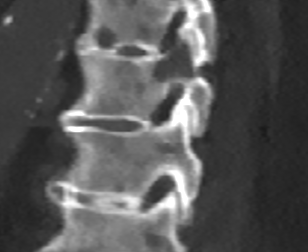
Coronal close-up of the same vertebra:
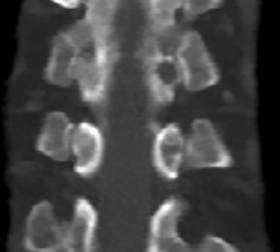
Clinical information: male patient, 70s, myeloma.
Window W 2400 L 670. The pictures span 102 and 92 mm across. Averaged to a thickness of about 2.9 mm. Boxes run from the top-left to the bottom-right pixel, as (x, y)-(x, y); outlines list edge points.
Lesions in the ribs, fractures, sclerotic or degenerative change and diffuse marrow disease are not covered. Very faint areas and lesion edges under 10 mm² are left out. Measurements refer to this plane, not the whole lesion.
Two enlarged CT reformats of a vertebra, sagittal then coronal, monoenergetic 40 keV image; unenhanced low-dose dual-energy scan.
Thoracic spine.
The pictures are centered on T9. Also in view: T8, T10 and T11.
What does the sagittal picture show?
0.6 x 0.6 cm focal osteolytic lesion, at (98, 27)-(115, 45).
0.7 x 0.6 cm focal osteolytic lesion, at (155, 61)-(174, 80).
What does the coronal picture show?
0.7 x 0.4 cm focal osteolytic lesion, at (160, 63)-(173, 82).
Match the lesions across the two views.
Sagittal (155, 61)-(174, 80) matches coronal (160, 63)-(173, 82); AP 6 mm, transverse 4 mm, craniocaudal 6 mm.